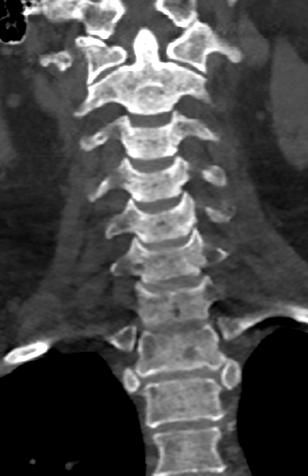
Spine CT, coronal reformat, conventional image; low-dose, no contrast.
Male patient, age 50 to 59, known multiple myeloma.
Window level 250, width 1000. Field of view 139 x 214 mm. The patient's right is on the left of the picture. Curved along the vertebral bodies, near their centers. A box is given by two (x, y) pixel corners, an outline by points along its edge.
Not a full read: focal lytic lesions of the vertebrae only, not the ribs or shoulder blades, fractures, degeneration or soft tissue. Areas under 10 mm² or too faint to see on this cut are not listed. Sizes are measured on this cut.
The image shows C1 to T3.
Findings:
11 x 5 mm focal lytic lesion, at (143, 336)-(154, 359).
5 x 5 mm focal lytic lesion, at (185, 348)-(196, 358).